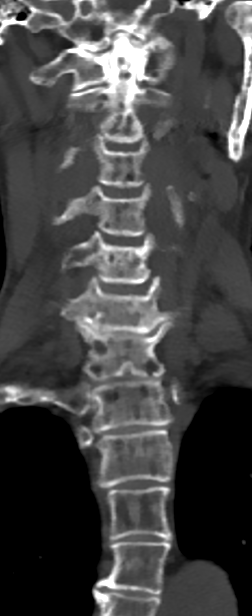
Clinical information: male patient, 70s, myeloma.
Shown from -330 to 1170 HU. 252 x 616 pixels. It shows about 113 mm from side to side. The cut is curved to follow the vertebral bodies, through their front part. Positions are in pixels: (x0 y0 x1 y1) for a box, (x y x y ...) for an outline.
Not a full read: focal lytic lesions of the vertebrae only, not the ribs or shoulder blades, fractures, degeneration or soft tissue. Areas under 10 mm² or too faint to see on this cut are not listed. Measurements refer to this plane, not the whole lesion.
Spine CT, coronal reformat, virtual monoenergetic reconstruction at 40 keV; low-dose technique without contrast.
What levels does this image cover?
Levels shown: C1 to T5.
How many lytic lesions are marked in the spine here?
18 focal osteolytic lesions.
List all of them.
- 11 x 5 mm focal osteolytic lesion, at (35 65 58 77).
- 12 x 6 mm focal osteolytic lesion, at (146 53 165 76).
- 8 x 3 mm focal osteolytic lesion, in 2 parts (size of the first), (112 115 122 130) and (99 95 106 103).
- 6 x 3 mm focal osteolytic lesion, at (118 72 130 79).
- 8 x 3 mm focal osteolytic lesion, at (124 117 132 133).
- 4 x 3 mm focal osteolytic lesion, at (125 156 132 163).
- 9 x 6 mm focal osteolytic lesion, at (114 204 128 219).
- 5 x 3 mm focal osteolytic lesion, at (129 259 139 265).
- 8 x 6 mm focal osteolytic lesion, at (90 341 106 353).
- 6 x 4 mm focal osteolytic lesion, at (90 366 102 374).
- 8 x 6 mm focal osteolytic lesion, at (142 361 158 374).
- 6 x 4 mm focal osteolytic lesion, in 2 parts (size of the first), (105 391 117 400) and (140 387 148 395).
- 6 x 3 mm focal osteolytic lesion, at (156 404 164 413).
- 6 x 5 mm focal osteolytic lesion, at (114 440 124 450).
- 6 x 2 mm focal osteolytic lesion, at (143 440 154 445).
- 14 x 7 mm focal osteolytic lesion, at (116 499 132 528).
- 14 x 6 mm focal osteolytic lesion, at (140 495 154 525).
- 26 x 13 mm focal osteolytic lesion, outline (140 546 161 547 163 549 162 554 157 560 155 557 150 558 151 563 158 563 158 568 156 569 151 563 148 563 146 567 148 573 151 575 137 584 121 583 117 581 123 571 132 571 133 573 136 573 144 565 144 560 138 555).